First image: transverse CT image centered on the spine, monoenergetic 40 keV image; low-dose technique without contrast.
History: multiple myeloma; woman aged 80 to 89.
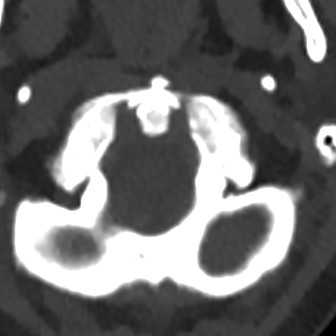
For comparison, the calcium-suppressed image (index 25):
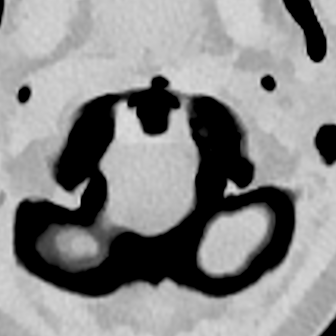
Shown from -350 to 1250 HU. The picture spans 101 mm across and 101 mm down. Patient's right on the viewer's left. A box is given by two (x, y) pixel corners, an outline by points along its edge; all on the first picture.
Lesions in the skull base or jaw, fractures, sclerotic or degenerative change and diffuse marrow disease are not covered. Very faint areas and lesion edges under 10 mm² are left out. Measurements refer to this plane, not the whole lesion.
The slice cuts parts of C1 and C2.
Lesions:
No lytic lesion was outlined on this cut.